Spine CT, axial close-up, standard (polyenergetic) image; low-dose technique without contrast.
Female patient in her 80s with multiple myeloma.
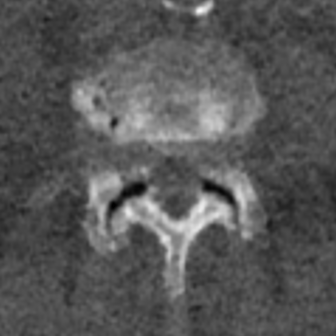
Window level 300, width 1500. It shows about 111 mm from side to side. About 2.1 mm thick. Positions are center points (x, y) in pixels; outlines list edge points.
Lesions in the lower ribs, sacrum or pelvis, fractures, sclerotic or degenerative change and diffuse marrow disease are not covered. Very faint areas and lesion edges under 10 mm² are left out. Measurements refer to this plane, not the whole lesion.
The slice lies in the lumbar spine.
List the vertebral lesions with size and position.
No focal lytic lesion is marked on this image.